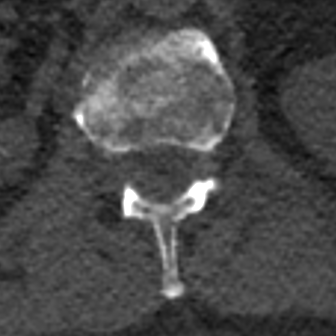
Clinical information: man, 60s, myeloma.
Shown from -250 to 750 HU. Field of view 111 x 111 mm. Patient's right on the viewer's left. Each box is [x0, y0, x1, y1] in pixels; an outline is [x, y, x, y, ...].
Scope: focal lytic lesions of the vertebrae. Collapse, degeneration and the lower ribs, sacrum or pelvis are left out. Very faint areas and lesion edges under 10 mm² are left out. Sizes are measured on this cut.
Axial CT slice, enlarged on the vertebra, conventional image; low-dose, no contrast.
Region: lumbar spine.
The vertebra's cross-section is at [74, 30, 236, 298].
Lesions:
- Focal lytic lesion, 4 x 3 mm, at [98, 125, 108, 135].
- Focal lytic lesion, 10 x 6 mm, at [119, 118, 144, 141]; attenuation near 60 HU.
- Focal lytic lesion, 14 x 6 mm, outline [203, 92, 212, 99, 212, 110, 221, 114, 220, 132, 213, 128, 212, 118, 198, 109, 198, 100]; attenuation near 70 HU.